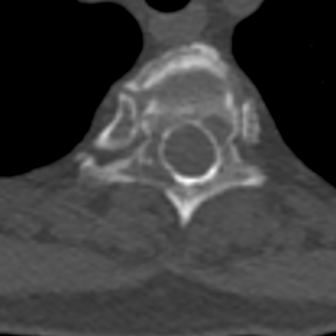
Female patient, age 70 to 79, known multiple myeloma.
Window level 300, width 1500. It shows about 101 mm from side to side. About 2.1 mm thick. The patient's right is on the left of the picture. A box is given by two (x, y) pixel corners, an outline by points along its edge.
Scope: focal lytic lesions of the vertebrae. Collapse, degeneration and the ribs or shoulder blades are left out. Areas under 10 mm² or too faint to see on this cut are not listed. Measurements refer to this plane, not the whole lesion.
Transverse CT image centered on the spine, conventional image; low-dose technique without contrast.
Thoracic spine.
Spine lesions on this image:
[{"label": "osteolytic lesion", "size": "18 mm", "location": "outline (153, 131) (161, 137) (157, 145) (157, 156) (173, 179) (170, 187) (166, 187) (156, 178) (142, 176) (142, 167) (152, 162) (151, 157) (145, 155) (145, 145) (150, 141)", "density": "mean about 40 HU"},
{"label": "osteolytic lesion", "size": "9 mm", "location": "outline (208, 117) (215, 117) (226, 125) (232, 125) (232, 131) (229, 134) (224, 131) (222, 141) (219, 142) (205, 121)"}]